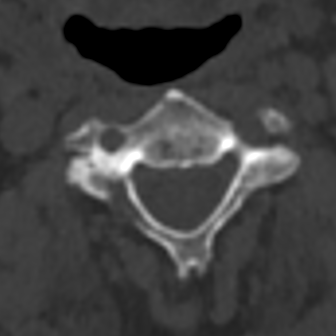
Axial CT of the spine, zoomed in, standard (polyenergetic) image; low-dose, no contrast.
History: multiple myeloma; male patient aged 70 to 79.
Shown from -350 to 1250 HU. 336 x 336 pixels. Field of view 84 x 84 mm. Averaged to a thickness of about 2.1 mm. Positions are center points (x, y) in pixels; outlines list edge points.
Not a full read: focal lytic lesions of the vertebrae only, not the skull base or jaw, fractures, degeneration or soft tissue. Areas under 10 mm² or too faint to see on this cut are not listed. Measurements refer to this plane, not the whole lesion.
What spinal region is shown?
The slice lies in the cervical spine.
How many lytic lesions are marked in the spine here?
One lytic lesion.
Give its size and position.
5 x 4 mm lytic lesion, at center (166, 149).